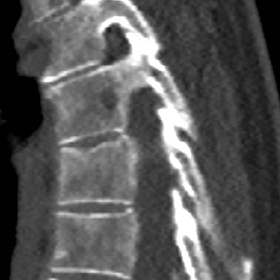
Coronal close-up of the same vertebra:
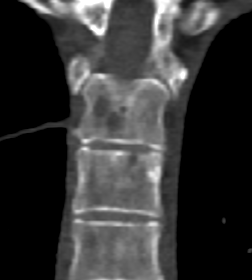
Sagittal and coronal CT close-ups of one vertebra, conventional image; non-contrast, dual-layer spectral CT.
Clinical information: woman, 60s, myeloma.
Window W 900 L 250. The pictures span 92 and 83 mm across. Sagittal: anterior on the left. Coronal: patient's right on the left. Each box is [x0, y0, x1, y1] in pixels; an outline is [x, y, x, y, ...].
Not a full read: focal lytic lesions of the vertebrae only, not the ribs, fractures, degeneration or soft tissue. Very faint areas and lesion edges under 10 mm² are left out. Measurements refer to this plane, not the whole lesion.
Thoracic spine.
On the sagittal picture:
7 mm focal lytic lesion, at [99, 89, 116, 109]. Focal lytic lesion, 5 mm, at [70, 246, 83, 257].
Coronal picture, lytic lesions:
12 mm focal lytic lesion, outline [101, 97, 107, 102, 107, 110, 118, 116, 117, 129, 108, 128, 105, 115, 93, 114, 93, 107].
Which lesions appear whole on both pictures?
The lesion at [99, 89, 116, 109] (sagittal) is the one at [93, 97, 118, 129] (coronal): 6 mm front to back, 8 mm side to side, 11 mm tall.